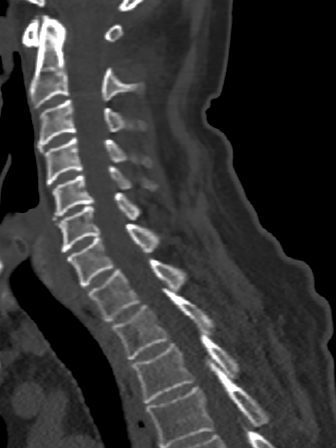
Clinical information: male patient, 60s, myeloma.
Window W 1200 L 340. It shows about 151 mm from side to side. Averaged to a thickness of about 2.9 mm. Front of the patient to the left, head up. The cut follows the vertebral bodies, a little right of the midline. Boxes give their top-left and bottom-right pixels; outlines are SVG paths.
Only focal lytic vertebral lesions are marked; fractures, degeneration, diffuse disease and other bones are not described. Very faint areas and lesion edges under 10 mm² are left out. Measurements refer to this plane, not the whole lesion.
Spine CT, sagittal reformat, standard (polyenergetic) image; low-dose, no contrast.
Vertebrae in view: C1 to T5.
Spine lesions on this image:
Focal lytic lesion, 8 by 5 mm, at x1=128 y1=329 x2=139 y2=346.
In all, one focal lytic lesion on this image.